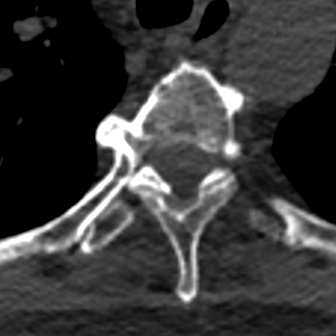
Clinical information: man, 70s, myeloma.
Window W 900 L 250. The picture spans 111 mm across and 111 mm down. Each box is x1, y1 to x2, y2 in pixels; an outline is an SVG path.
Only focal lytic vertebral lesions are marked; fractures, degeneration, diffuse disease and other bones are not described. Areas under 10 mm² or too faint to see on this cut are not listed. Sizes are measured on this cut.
Axial CT slice, enlarged on the vertebra, standard (polyenergetic) image; non-contrast, dual-layer spectral CT.
Region: thoracic spine.
The slice cuts parts of T4 and T5.
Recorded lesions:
[{"label": "osteolytic lesion", "size": "0.7 x 0.3 cm", "location": "x1=173 y1=123 x2=192 y2=131"},
{"label": "osteolytic lesion", "size": "1.2 x 0.7 cm", "location": "x1=190 y1=76 x2=216 y2=104"}]